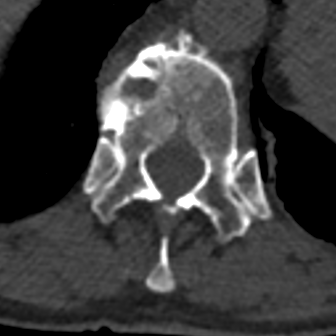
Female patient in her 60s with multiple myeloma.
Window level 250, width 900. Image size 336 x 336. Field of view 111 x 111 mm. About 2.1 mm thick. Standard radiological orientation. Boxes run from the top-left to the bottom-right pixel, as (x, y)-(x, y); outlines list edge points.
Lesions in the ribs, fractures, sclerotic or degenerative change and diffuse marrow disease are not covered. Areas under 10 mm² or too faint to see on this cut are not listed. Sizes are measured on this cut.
Axial CT of the spine, zoomed in, conventional reconstruction; low-dose technique without contrast.
Region: thoracic spine.
The slice cuts parts of T11 and T12.
Vertebra: (91, 35)-(249, 241).
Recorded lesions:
Focal lytic lesion, 12 x 6 mm, at (120, 80)-(156, 99).
In all, one focal lytic lesion on this image.